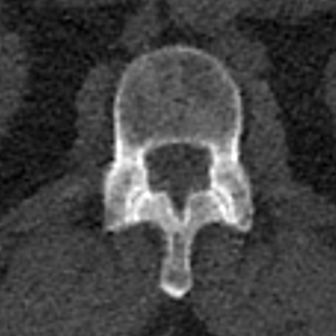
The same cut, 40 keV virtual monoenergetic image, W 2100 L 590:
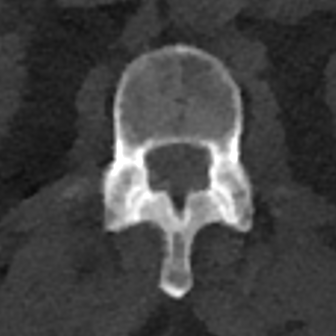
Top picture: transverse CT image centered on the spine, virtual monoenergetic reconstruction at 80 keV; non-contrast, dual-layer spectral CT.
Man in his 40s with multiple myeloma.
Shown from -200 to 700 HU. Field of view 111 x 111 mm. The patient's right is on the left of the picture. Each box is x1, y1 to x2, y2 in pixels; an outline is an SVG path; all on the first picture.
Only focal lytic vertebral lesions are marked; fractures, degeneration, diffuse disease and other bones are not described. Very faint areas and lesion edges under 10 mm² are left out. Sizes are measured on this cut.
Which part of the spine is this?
Lumbar spine.
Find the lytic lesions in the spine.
No focal lytic lesion is marked on this image.